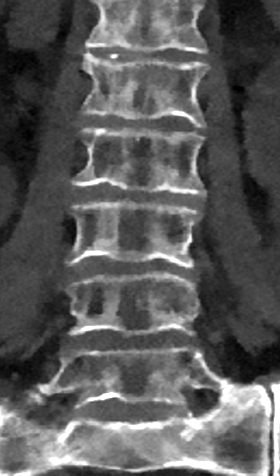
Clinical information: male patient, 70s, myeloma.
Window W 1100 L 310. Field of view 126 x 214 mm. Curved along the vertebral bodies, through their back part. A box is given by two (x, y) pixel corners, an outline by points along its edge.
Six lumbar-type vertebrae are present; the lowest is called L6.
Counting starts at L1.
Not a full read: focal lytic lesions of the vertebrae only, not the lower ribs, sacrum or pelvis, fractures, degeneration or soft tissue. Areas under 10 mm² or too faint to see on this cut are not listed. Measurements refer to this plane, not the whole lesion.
Coronal CT reformat of the spine, virtual monoenergetic reconstruction at 40 keV; unenhanced low-dose dual-energy scan.
Vertebrae in view: L1 to L6.
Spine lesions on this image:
0.8 x 0.3 cm osteolytic lesion, at (178, 79)-(193, 86). Osteolytic lesion, 1.3 x 0.6 cm, at (179, 145)-(192, 172). 2.1 x 1.3 cm osteolytic lesion, seen as 3 separate areas, of which the first was measured, outline (136, 209) (145, 209) (148, 212) (144, 217) (146, 220) (141, 227) (141, 235) (147, 239) (147, 243) (141, 249) (121, 249) (119, 235) (120, 212) (134, 211), (81, 220)-(93, 248) and (164, 215)-(182, 237). 1.6 x 1.2 cm osteolytic lesion, outline (92, 283) (102, 284) (102, 296) (104, 299) (102, 301) (102, 312) (90, 315) (88, 313) (91, 300) (90, 292) (87, 290) (84, 295) (79, 297) (77, 291) (79, 287) (87, 286). 2.2 x 1.6 cm osteolytic lesion, outline (140, 285) (141, 287) (138, 291) (147, 295) (137, 298) (134, 304) (138, 310) (147, 311) (147, 319) (151, 324) (148, 328) (144, 329) (128, 329) (123, 324) (122, 319) (116, 314) (120, 303) (120, 291) (124, 287) (136, 289). 0.9 x 0.4 cm osteolytic lesion, at (68, 356)-(84, 368). 1.5 x 1.2 cm osteolytic lesion, outline (138, 364) (147, 373) (145, 376) (147, 380) (143, 387) (143, 392) (124, 392) (122, 390) (124, 388) (124, 382) (120, 378) (121, 369) (130, 368). 0.5 x 0.3 cm osteolytic lesion, at (181, 356)-(190, 363).
Summary: eight osteolytic lesions.